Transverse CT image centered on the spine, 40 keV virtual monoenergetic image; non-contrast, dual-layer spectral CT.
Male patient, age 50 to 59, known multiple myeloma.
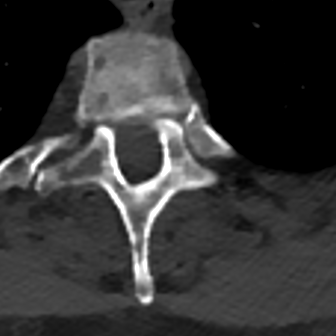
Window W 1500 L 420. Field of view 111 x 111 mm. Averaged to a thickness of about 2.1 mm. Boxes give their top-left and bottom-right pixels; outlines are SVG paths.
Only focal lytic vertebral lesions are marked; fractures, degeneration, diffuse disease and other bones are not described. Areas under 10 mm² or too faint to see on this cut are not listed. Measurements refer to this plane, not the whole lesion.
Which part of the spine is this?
The slice lies in the thoracic spine.
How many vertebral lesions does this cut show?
Two focal osteolytic lesions.
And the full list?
- 5 x 3 mm focal osteolytic lesion, at x1=94 y1=57 x2=104 y2=68.
- 10 x 5 mm focal osteolytic lesion, at x1=159 y1=72 x2=182 y2=94.